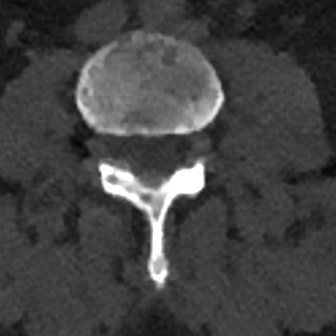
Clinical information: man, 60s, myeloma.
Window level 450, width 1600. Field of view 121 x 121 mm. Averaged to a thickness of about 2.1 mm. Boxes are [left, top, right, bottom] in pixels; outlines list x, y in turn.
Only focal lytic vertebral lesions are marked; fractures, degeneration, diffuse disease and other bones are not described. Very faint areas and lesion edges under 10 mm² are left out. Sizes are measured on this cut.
Axial CT slice, enlarged on the vertebra, 40 keV virtual monoenergetic image; unenhanced low-dose dual-energy scan.
The slice lies in the lumbar spine.
Vertebra: [75, 33, 223, 284].
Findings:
7 by 4 mm focal lytic lesion, at [161, 47, 174, 65].
Summary: one focal lytic lesion.